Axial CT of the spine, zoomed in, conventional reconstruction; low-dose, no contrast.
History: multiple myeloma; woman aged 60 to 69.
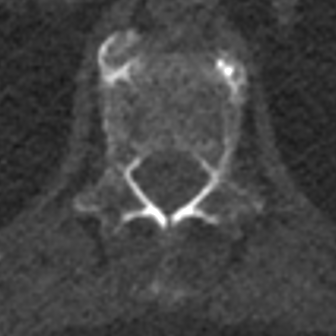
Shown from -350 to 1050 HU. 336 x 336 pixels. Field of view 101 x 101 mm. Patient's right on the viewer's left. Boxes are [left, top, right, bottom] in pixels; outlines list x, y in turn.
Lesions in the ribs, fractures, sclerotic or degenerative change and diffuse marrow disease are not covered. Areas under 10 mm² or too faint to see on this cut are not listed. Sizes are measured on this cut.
Region: thoracic spine.
Level: T12.
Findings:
Lytic lesion, 9 mm, outline [125, 192, 131, 195, 131, 204, 122, 207, 115, 216, 106, 213, 108, 203].
In all, one lytic lesion on this image.